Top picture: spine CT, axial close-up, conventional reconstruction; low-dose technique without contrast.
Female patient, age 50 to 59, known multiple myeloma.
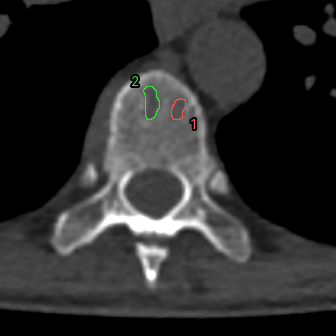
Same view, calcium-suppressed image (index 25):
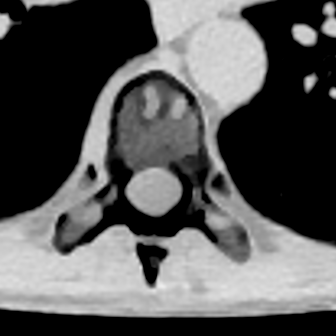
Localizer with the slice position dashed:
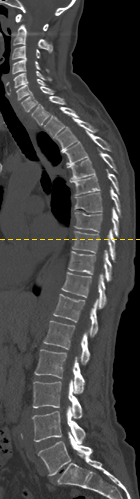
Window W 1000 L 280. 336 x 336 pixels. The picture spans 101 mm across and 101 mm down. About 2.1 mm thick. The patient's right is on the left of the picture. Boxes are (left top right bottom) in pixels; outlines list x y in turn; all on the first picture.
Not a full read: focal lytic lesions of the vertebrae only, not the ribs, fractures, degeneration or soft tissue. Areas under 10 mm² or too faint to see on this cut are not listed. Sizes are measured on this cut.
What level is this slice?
Levels in the slice: T8 and T9.
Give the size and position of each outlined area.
1. 6 mm focal osteolytic lesion, at (172 99 184 118).
2. 9 mm focal osteolytic lesion, at (144 87 158 118).